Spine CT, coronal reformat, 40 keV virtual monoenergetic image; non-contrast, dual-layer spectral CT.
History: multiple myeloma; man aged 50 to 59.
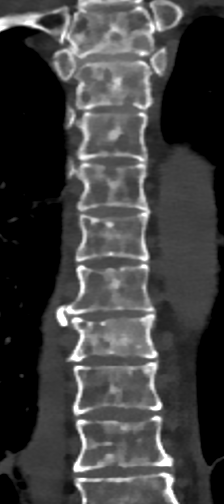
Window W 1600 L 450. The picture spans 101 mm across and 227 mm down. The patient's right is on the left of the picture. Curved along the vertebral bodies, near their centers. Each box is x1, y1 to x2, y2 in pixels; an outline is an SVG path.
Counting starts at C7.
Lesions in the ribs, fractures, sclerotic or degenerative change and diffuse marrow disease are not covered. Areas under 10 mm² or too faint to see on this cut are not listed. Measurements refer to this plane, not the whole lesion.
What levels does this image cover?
Levels shown: C7 to T10.
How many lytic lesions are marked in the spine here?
14 focal lytic lesions.
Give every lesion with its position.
- 7 x 5 mm focal lytic lesion, at x1=75 y1=19 x2=86 y2=32.
- 12 x 8 mm focal lytic lesion, in 3 parts (size of the first), x1=127 y1=14 x2=149 y2=30, x1=133 y1=36 x2=149 y2=48 and x1=97 y1=25 x2=104 y2=35.
- 5 x 3 mm focal lytic lesion, at x1=110 y1=33 x2=121 y2=40.
- 17 x 10 mm focal lytic lesion, in 3 parts (size of the first), x1=123 y1=72 x2=145 y2=105, outline M85 67L90 68L92 72L91 76L96 79L93 82L94 83L105 77L104 74L106 70L109 71L111 78L105 84L108 93L94 90L93 82L88 84L87 88L84 89L87 85L76 69Z and x1=82 y1=91 x2=90 y2=101.
- 28 x 17 mm focal lytic lesion, outline M136 116L140 121L137 136L138 153L119 149H100L95 152H87L92 133L89 129L91 122L112 121L113 129L107 131L106 140L113 142L124 133L122 128L127 119Z.
- 15 x 10 mm focal lytic lesion, in 2 parts (size of the first), x1=116 y1=171 x2=138 y2=198 and x1=87 y1=179 x2=107 y2=203.
- 18 x 11 mm focal lytic lesion, in 3 parts (size of the first), x1=114 y1=219 x2=141 y2=253, x1=87 y1=236 x2=119 y2=251 and x1=84 y1=219 x2=105 y2=233.
- 19 x 14 mm focal lytic lesion, at x1=76 y1=272 x2=111 y2=308.
- 15 x 12 mm focal lytic lesion, at x1=117 y1=272 x2=143 y2=300.
- 10 x 4 mm focal lytic lesion, at x1=80 y1=322 x2=102 y2=330.
- 4 x 4 mm focal lytic lesion, at x1=84 y1=345 x2=92 y2=353.
- 20 x 15 mm focal lytic lesion, in 2 parts (size of the first), x1=79 y1=370 x2=113 y2=407 and outline M138 370L141 371V376L148 378V380L140 393L131 394L129 396L140 399L123 401L124 388L140 387L139 384L125 383L128 381L125 377L133 376L135 374L134 372Z.
- 36 x 19 mm focal lytic lesion, outline M149 422L155 426L153 440L158 452L155 461L150 460L147 452H138L136 449L130 452V458H126L127 443L124 440L119 443L113 453H106L94 463L83 461L87 450L112 444L107 440L96 441L87 437L83 429L85 426L98 424L104 434H125L144 430Z.
- Partly shown focal lytic lesion, in 2 parts, x1=83 y1=482 x2=133 y2=503 and outline M159 478L164 481V487L161 489L160 493L166 503H137L150 502L152 500L150 497H145L142 494V491L145 489L158 490L161 485Z.